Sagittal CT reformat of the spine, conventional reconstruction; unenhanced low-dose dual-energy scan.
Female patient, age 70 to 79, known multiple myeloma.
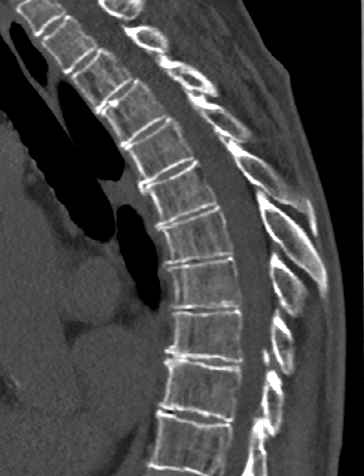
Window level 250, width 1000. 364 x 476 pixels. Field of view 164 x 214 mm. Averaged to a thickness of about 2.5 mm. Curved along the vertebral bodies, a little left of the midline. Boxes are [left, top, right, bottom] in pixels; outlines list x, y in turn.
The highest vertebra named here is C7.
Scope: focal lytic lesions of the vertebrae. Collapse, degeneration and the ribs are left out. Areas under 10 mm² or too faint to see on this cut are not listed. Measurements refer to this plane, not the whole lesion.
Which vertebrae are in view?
Vertebrae in view: C7 to T10.
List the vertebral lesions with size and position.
14 x 6 mm focal lytic lesion, at [80, 72, 102, 100]; mean about 0 HU.
10 x 5 mm focal lytic lesion, at [100, 58, 115, 75].
13 x 4 mm focal lytic lesion, at [114, 109, 129, 134].
8 x 3 mm focal lytic lesion, at [184, 75, 199, 84].
7 x 4 mm focal lytic lesion, at [145, 160, 153, 174].
7 x 4 mm focal lytic lesion, at [193, 227, 202, 242].
13 x 4 mm focal lytic lesion, at [212, 214, 223, 241].
10 x 2 mm focal lytic lesion, at [189, 326, 194, 348].
7 x 3 mm focal lytic lesion, at [204, 456, 212, 470].
5 x 3 mm focal lytic lesion, at [211, 436, 218, 446].